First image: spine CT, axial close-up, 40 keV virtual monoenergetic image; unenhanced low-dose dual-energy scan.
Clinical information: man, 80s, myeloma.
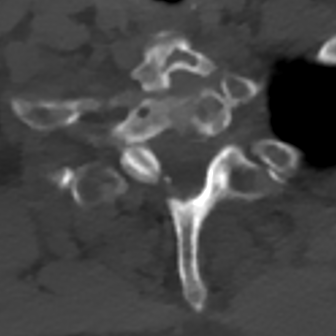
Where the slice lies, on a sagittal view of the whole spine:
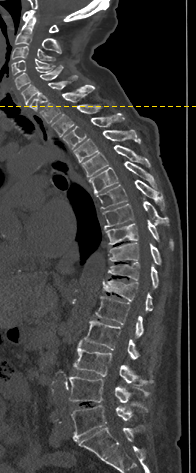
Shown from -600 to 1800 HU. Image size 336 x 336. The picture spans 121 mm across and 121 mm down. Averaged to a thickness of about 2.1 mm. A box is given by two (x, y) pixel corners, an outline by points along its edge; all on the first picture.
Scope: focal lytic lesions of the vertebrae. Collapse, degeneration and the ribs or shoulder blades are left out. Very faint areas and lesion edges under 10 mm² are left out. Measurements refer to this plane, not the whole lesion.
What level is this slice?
Levels in the slice: C7, T1 and T2.
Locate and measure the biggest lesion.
11 by 6 mm lytic lesion, at (166, 50)-(195, 65).
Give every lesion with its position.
11 by 6 mm lytic lesion, at (166, 50)-(195, 65).
5 by 3 mm lytic lesion, at (196, 105)-(206, 118).
8 by 6 mm lytic lesion, at (231, 172)-(247, 190).